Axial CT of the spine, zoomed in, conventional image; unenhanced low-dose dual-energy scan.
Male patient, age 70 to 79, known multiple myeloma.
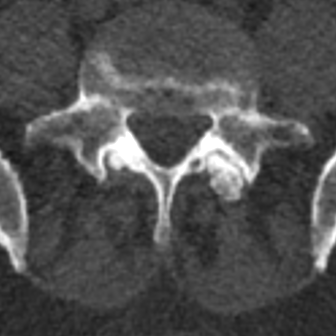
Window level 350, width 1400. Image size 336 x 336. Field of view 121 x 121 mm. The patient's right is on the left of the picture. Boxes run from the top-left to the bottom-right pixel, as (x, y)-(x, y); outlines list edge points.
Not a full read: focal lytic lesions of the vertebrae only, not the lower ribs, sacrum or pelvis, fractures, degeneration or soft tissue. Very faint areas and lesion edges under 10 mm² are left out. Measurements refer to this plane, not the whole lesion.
Region: lumbar spine.
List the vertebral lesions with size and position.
No lytic lesion is recorded on this cut.